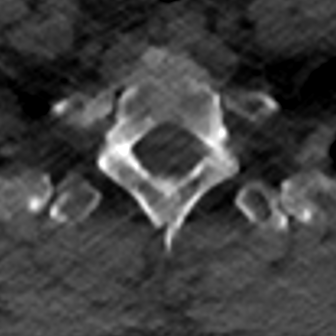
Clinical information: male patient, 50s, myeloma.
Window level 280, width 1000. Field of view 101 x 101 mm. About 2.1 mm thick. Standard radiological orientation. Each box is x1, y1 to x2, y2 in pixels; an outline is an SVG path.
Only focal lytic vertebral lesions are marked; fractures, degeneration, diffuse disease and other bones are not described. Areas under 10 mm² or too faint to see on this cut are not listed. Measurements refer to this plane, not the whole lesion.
Spine CT, axial close-up, standard (polyenergetic) image; low-dose, no contrast.
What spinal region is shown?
Region: thoracic spine.
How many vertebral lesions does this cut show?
Two focal lytic lesions.
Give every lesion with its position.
- 10 by 6 mm focal lytic lesion, at x1=128 y1=89 x2=150 y2=120.
- 9 by 7 mm focal lytic lesion, at x1=181 y1=92 x2=209 y2=114.